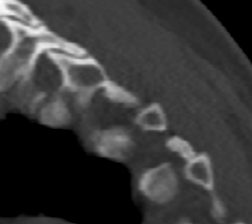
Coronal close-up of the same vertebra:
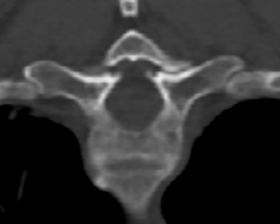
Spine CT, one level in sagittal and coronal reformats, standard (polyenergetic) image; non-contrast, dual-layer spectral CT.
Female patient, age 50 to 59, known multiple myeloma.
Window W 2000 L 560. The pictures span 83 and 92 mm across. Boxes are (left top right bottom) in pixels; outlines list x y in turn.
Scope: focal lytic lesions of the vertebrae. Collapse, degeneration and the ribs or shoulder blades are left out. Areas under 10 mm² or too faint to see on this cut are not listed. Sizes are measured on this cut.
The pictures show the cervical and thoracic spine.
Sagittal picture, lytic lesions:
| Label | Size on this cut | Position |
|---|---|---|
| lytic lesion | 6 x 5 mm | (80 68 97 83) |
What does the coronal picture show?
| Label | Size on this cut | Position |
|---|---|---|
| lytic lesion | 10 x 5 mm | (176 75 202 96) |
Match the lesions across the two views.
Sagittal (80 68 97 83) matches coronal (176 75 202 96).